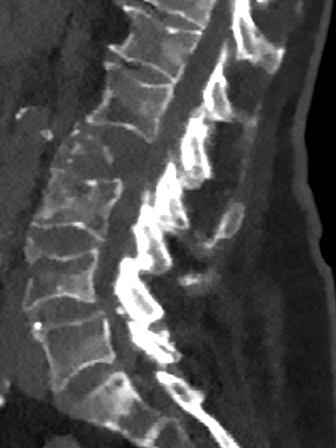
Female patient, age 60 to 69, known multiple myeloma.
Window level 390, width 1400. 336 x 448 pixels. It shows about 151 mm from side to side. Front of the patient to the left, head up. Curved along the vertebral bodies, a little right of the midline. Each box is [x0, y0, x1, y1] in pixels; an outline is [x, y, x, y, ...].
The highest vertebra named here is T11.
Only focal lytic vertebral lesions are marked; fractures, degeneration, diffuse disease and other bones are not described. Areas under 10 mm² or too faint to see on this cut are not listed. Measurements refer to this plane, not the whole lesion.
Sagittal CT reformat of the spine, virtual monoenergetic reconstruction at 40 keV; non-contrast, dual-layer spectral CT.
Levels shown: T11 to L5.
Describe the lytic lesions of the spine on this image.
12 x 9 mm osteolytic lesion, at [106, 98, 128, 121].
8 x 6 mm osteolytic lesion, at [71, 184, 89, 196].